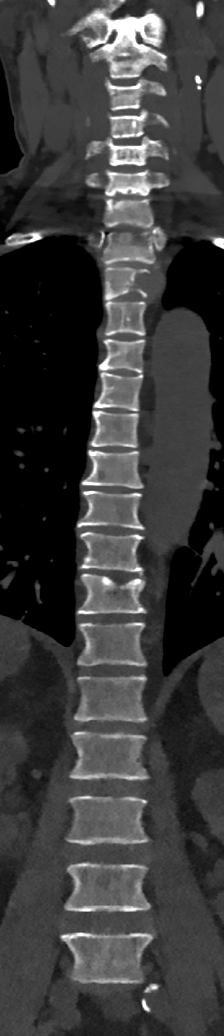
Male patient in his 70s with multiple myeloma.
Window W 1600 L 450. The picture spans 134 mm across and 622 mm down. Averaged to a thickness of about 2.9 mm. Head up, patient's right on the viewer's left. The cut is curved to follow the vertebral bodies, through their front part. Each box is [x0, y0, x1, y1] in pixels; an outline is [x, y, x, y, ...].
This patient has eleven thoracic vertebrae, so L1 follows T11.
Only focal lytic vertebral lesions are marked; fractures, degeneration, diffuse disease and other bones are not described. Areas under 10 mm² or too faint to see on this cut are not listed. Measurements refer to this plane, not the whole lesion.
Spine CT, coronal reformat, 40 keV virtual monoenergetic image; low-dose technique without contrast.
Vertebrae in view: C1 to L5.
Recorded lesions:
| Finding | Size | Location |
|---|---|---|
| osteolytic lesion | 0.9 x 0.6 cm | [84, 27, 96, 37] |
| osteolytic lesion | 1.6 x 0.7 cm | [114, 50, 140, 61] |
| osteolytic lesion | 0.6 x 0.5 cm | [133, 234, 141, 241] |
| osteolytic lesion | 1.1 x 0.7 cm | [134, 273, 146, 289] |
| osteolytic lesion | 0.5 x 0.3 cm | [99, 471, 104, 478] |